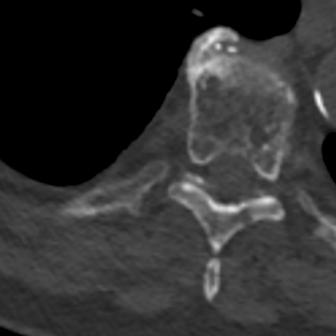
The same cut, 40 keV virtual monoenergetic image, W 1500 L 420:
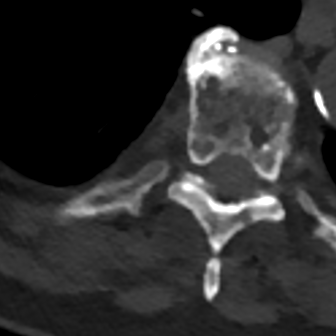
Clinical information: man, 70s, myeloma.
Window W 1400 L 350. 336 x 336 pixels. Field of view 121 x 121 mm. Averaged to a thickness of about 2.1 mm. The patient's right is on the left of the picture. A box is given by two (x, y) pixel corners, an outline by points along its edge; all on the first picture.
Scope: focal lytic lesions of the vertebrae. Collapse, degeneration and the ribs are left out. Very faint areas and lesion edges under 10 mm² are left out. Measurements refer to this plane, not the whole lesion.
First image: axial CT of the spine, zoomed in, standard (polyenergetic) image; low-dose, no contrast.
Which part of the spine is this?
The slice lies in the thoracic spine.
Vertebra: (168, 28)-(295, 249).
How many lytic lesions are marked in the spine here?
Four osteolytic lesions.
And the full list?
- Osteolytic lesion, 8 mm, at (193, 141)-(213, 158).
- Osteolytic lesion, 15 mm, at (196, 77)-(219, 118).
- Osteolytic lesion, 6 mm, at (214, 121)-(227, 135).
- Osteolytic lesion, 12 mm, outline (248, 117) (256, 120) (269, 136) (257, 149) (253, 148) (250, 140) (252, 128) (247, 123).